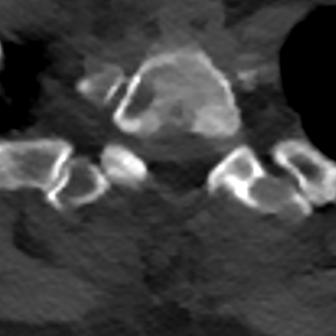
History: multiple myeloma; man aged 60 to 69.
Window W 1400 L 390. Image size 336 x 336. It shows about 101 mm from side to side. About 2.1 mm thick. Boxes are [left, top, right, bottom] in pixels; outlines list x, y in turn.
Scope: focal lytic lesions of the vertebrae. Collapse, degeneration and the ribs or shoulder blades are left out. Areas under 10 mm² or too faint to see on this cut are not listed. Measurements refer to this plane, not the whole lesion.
Spine CT, axial close-up, monoenergetic 40 keV image; unenhanced low-dose dual-energy scan.
Region: thoracic spine.
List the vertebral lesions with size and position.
12 x 7 mm osteolytic lesion, at [127, 80, 157, 115].
Total: one osteolytic lesion.